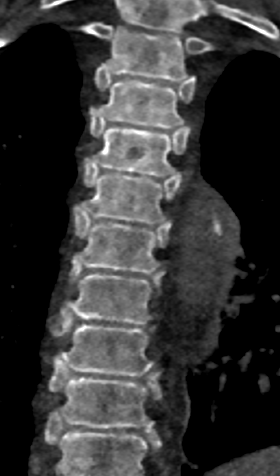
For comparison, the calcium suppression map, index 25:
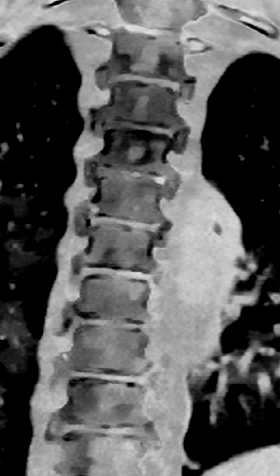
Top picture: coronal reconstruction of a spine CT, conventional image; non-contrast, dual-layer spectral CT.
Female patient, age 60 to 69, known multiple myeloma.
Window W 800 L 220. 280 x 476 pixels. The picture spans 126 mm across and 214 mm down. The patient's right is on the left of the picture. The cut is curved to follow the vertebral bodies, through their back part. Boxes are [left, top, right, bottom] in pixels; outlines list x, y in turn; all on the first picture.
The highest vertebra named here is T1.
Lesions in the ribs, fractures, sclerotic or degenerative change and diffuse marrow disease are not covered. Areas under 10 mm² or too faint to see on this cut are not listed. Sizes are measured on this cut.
Vertebrae in view: T1 to T10.
Findings:
Lytic lesion, 7 x 3 mm, at [86, 201, 98, 211]. 8 x 6 mm lytic lesion, at [128, 286, 143, 299]. Lytic lesion, 5 x 3 mm, at [130, 342, 137, 351]. 6 x 4 mm lytic lesion, at [123, 441, 134, 451].
In all, four lytic lesions on this image.